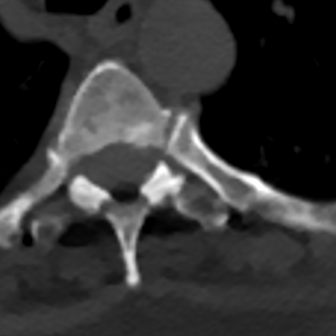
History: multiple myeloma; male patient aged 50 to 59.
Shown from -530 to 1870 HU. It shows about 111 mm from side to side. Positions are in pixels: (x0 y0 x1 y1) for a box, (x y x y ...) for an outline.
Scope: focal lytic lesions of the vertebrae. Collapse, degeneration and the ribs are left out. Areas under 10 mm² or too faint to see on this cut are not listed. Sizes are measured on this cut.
Transverse CT image centered on the spine, virtual monoenergetic reconstruction at 40 keV; unenhanced low-dose dual-energy scan.
Region: thoracic spine.
The slice cuts parts of T4 and T5.
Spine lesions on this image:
No lytic lesion was outlined on this cut.